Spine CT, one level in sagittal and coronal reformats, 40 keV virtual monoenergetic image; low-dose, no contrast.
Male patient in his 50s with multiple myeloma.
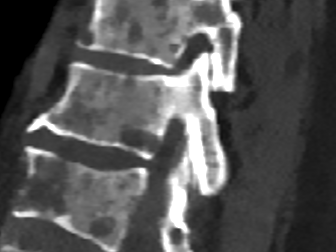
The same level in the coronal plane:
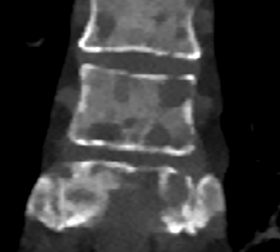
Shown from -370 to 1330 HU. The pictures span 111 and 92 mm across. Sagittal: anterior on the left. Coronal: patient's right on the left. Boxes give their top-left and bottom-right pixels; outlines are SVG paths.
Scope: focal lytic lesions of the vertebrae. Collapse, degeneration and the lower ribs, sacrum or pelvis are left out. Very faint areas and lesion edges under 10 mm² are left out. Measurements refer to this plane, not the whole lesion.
The pictures show the thoracic spine.
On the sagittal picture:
[{"label": "focal osteolytic lesion", "size": "0.6 x 0.5 cm", "location": "in 2 parts (size of the first), x1=128 y1=22 x2=142 y2=41 and x1=116 y1=6 x2=128 y2=22"},
{"label": "focal osteolytic lesion", "size": "partly shown", "location": "x1=152 y1=0 x2=168 y2=10"},
{"label": "focal osteolytic lesion", "size": "1.3 x 0.8 cm", "location": "outline M77 103L89 110H94L101 116L102 121L95 122L90 129L82 127L88 123L84 118H73L71 120L76 125H67L64 116L72 115L74 113L72 109L77 106Z"},
{"label": "focal osteolytic lesion", "size": "1.2 x 0.6 cm", "location": "outline M123 125L129 129L141 130L152 135L156 141L143 147L129 145L122 140Z"},
{"label": "focal osteolytic lesion", "size": "2.1 x 1.5 cm", "location": "outline M38 157L45 162L66 164V177L62 180L65 184L62 191L64 214H52L34 205L21 203L30 188Z"},
{"label": "focal osteolytic lesion", "size": "0.9 x 0.6 cm", "location": "outline M99 217H111L115 220L112 231L105 236H94L89 230L91 222Z"},
{"label": "focal osteolytic lesion", "size": "0.5 x 0.3 cm", "location": "x1=172 y1=228 x2=180 y2=243"}]
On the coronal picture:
[{"label": "focal osteolytic lesion", "size": "1.0 x 0.7 cm", "location": "outline M103 11L113 17L116 25L104 40H100L96 17Z"},
{"label": "focal osteolytic lesion", "size": "0.4 x 0.4 cm", "location": "x1=174 y1=27 x2=186 y2=39"},
{"label": "focal osteolytic lesion", "size": "1.7 x 0.7 cm", "location": "outline M127 118L135 119L129 128L121 130L125 136L123 139L114 141L89 139L85 134L91 124L121 123Z"},
{"label": "focal osteolytic lesion", "size": "0.9 x 0.6 cm", "location": "outline M122 76L137 81L136 86H130L124 92L128 96L125 101L117 100L114 92Z"},
{"label": "focal osteolytic lesion", "size": "1.3 x 0.9 cm", "location": "in 2 parts (size of the first), outline M172 76L190 83V96L177 106L159 108L162 101L159 86Z and outline M156 121L169 135L168 144L144 143V136L150 132Z"},
{"label": "focal osteolytic lesion", "size": "0.4 x 0.3 cm", "location": "x1=59 y1=167 x2=70 y2=177"},
{"label": "focal osteolytic lesion", "size": "0.5 x 0.2 cm", "location": "x1=91 y1=164 x2=104 y2=173"},
{"label": "focal osteolytic lesion", "size": "1.9 x 1.3 cm", "location": "outline M141 171L157 173L155 182L158 186V193L164 197L170 195L168 180L170 176L185 175L183 185L187 188V198L178 203H168L164 209L160 210L140 187L141 180L135 174Z"}]
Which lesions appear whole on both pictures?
The lesion at x1=122 y1=125 x2=156 y2=147 (sagittal) is the one at x1=85 y1=118 x2=135 y2=141 (coronal): 11 mm front to back, 17 mm side to side, 8 mm tall.
The lesion at x1=89 y1=217 x2=115 y2=236 (sagittal) is the one at x1=91 y1=164 x2=104 y2=173 (coronal): 9 mm front to back, 4 mm side to side, 6 mm tall.